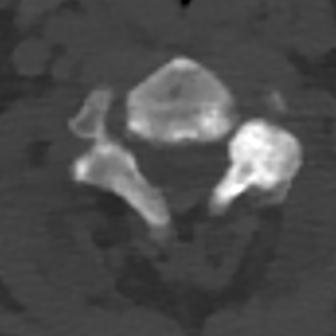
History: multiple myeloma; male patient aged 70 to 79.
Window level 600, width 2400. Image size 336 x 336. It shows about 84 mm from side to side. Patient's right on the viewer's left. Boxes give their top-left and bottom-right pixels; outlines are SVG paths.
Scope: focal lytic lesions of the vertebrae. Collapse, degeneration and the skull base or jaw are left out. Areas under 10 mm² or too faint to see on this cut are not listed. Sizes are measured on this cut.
Transverse CT image centered on the spine, 40 keV virtual monoenergetic image; unenhanced low-dose dual-energy scan.
The slice cuts parts of C2 and C3.
Vertebra: x1=69 y1=59 x2=294 y2=230.
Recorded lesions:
No lytic lesion was outlined on this cut.